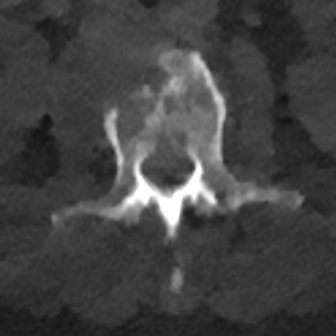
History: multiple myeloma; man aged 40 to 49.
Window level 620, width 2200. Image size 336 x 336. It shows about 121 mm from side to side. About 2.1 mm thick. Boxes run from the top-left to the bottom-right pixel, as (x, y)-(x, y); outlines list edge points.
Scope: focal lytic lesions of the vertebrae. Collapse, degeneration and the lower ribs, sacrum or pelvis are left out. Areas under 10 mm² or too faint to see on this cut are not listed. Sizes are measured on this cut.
Axial CT of the spine, zoomed in, 40 keV virtual monoenergetic image; low-dose technique without contrast.
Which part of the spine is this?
Lumbar spine.
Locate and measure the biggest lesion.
31 by 15 mm focal osteolytic lesion, outline (146, 60) (167, 75) (160, 83) (158, 92) (154, 92) (148, 84) (139, 84) (130, 93) (132, 99) (142, 98) (150, 108) (137, 135) (132, 135) (121, 143) (117, 137) (119, 109) (112, 107) (114, 92) (123, 77).
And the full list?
31 by 15 mm focal osteolytic lesion, outline (146, 60) (167, 75) (160, 83) (158, 92) (154, 92) (148, 84) (139, 84) (130, 93) (132, 99) (142, 98) (150, 108) (137, 135) (132, 135) (121, 143) (117, 137) (119, 109) (112, 107) (114, 92) (123, 77).
6 by 4 mm focal osteolytic lesion, at (196, 90)-(208, 105).
4 by 3 mm focal osteolytic lesion, at (216, 190)-(225, 200).